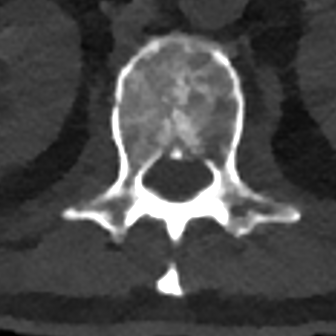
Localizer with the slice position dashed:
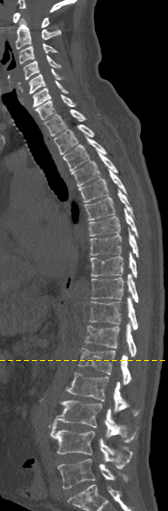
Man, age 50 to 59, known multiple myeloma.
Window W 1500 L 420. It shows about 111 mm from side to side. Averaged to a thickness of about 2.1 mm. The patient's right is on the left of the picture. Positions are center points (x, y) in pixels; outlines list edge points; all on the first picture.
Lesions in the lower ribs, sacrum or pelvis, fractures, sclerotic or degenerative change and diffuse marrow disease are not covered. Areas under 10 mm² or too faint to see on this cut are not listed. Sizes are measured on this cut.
First image: spine CT, axial close-up, virtual monoenergetic reconstruction at 40 keV; low-dose technique without contrast.
This is L1.
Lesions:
0.8 x 0.4 cm focal lytic lesion, at center (131, 141).
0.8 x 0.4 cm focal lytic lesion, at center (164, 55).
0.8 x 0.5 cm focal lytic lesion, at center (199, 61).
2.3 x 1.1 cm focal lytic lesion, at center (217, 133).